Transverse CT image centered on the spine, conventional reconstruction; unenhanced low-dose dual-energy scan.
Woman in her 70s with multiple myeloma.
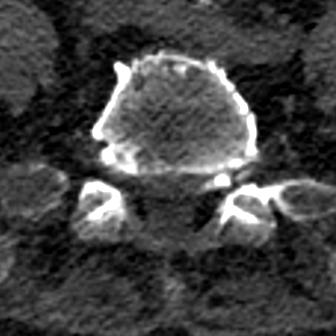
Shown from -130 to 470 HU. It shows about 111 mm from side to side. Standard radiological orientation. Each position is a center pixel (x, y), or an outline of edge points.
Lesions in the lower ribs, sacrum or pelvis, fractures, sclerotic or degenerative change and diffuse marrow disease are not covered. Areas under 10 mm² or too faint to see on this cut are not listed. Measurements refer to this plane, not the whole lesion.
Region: lumbar spine.
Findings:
No focal lytic lesion is marked on this image.